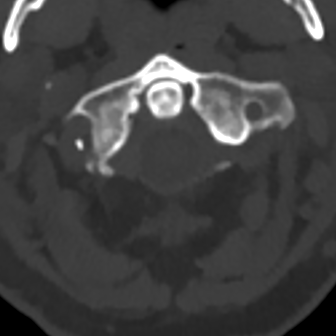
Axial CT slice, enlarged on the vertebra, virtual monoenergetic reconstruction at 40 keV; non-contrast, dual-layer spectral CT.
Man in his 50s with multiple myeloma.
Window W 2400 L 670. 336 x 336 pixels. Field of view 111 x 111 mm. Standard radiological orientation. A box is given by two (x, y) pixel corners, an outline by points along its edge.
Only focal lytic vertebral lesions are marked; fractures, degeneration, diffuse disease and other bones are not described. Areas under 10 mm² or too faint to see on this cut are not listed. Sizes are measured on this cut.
Levels in the slice: C1 and C2.
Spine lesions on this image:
No lytic lesion was outlined on this cut.